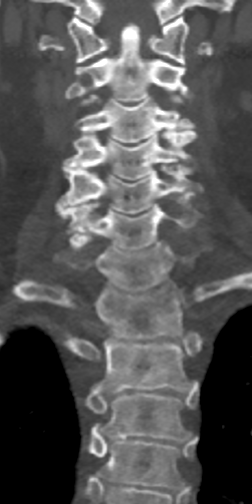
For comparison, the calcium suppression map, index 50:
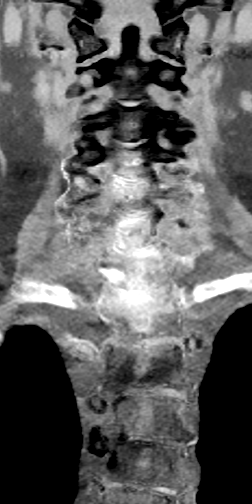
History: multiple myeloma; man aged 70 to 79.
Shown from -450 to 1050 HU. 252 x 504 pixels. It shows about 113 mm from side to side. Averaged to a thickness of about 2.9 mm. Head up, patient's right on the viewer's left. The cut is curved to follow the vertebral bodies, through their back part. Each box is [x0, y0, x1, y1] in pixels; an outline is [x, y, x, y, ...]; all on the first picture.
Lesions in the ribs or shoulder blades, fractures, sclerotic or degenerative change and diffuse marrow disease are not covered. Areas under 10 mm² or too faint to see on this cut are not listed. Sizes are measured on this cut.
First image: coronal CT reformat of the spine, conventional image; low-dose technique without contrast.
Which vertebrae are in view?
Levels shown: C1 to T5.
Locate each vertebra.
C1: [37, 18, 212, 63]
C2: [66, 25, 190, 101]
C3: [74, 96, 193, 142]
C4: [63, 131, 195, 179]
C5: [57, 165, 203, 213]
C6: [57, 193, 200, 250]
C7: [55, 234, 194, 290]
T1: [96, 282, 182, 339]
T2: [102, 341, 188, 392]
T3: [105, 394, 188, 441]
T4: [102, 440, 182, 488]
T5: [107, 488, 171, 503]
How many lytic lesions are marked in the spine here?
No lytic lesion is recorded on this cut.